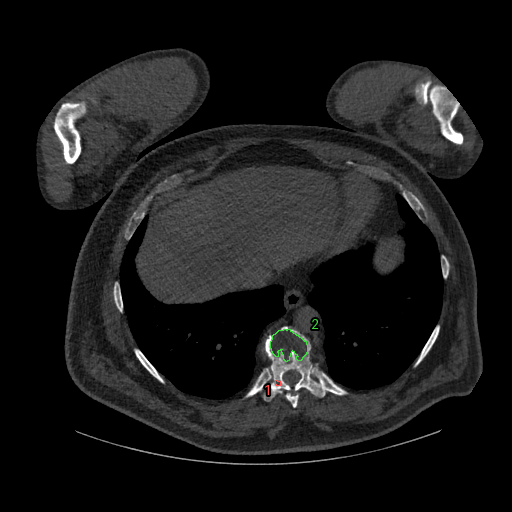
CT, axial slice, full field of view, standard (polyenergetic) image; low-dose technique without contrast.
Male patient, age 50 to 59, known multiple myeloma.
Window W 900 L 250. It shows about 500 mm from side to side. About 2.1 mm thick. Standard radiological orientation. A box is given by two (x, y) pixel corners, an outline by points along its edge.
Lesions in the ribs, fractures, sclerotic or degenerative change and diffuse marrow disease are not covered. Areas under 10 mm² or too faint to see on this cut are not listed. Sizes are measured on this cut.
Thoracic spine.
The vertebra's cross-section is at (263, 326)-(325, 401).
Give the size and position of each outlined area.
1. 5 x 3 mm lytic lesion, at (276, 381)-(279, 384).
2. 36 x 28 mm lytic lesion, outline (284, 330) (289, 330) (305, 342) (306, 351) (300, 359) (297, 358) (299, 356) (298, 354) (292, 349) (289, 353) (288, 359) (286, 360) (284, 358) (282, 348) (276, 351) (277, 355) (273, 352) (271, 347) (273, 336) (279, 331).